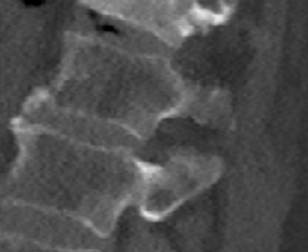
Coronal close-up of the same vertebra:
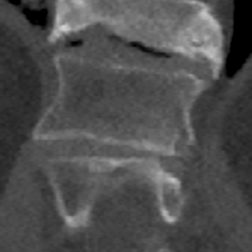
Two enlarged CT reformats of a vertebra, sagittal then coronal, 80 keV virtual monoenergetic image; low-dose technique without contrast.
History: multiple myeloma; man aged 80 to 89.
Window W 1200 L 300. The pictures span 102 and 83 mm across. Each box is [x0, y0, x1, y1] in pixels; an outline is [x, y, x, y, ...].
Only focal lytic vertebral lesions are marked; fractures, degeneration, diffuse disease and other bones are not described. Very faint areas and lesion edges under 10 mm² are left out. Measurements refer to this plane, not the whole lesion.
Region: thoracic and lumbar spine.
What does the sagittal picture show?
Lytic lesion, 21 x 10 mm, outline [123, 66, 133, 73, 140, 70, 148, 75, 148, 78, 140, 83, 131, 82, 127, 88, 120, 89, 110, 103, 113, 110, 107, 117, 102, 117, 96, 107, 105, 96, 105, 85, 111, 78, 111, 74].
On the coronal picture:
Lytic lesion, 12 x 9 mm, at [71, 78, 103, 105].
Lytic lesion, 10 x 6 mm, at [60, 180, 79, 209].
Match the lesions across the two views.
The lesion at [96, 66, 148, 117] (sagittal) is the one at [71, 78, 103, 105] (coronal): 17 mm front to back, 11 mm side to side, 17 mm tall.